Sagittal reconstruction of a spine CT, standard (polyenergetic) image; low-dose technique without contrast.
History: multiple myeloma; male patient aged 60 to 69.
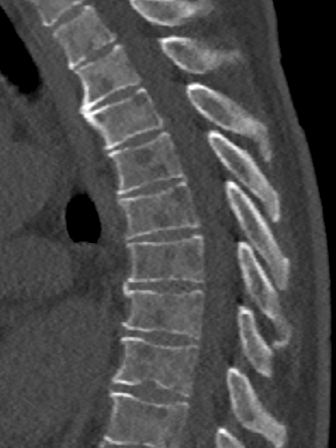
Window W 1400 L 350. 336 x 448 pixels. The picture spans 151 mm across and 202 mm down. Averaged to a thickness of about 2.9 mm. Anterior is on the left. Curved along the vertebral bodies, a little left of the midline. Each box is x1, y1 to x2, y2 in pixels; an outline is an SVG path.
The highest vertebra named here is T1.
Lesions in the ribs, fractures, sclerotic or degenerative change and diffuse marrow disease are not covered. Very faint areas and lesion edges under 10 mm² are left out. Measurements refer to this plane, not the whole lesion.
The image shows T1 to T10.
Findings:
7 mm focal osteolytic lesion, at x1=100 y1=78 x2=111 y2=91. Focal osteolytic lesion, 13 mm, at x1=133 y1=95 x2=154 y2=115. Focal osteolytic lesion, 9 mm, at x1=134 y1=149 x2=152 y2=163. Focal osteolytic lesion, 7 mm, at x1=152 y1=164 x2=166 y2=176. Focal osteolytic lesion, 8 mm, at x1=154 y1=212 x2=167 y2=226. 12 mm focal osteolytic lesion, at x1=170 y1=188 x2=192 y2=206. 6 mm focal osteolytic lesion, at x1=136 y1=258 x2=146 y2=269. 11 mm focal osteolytic lesion, at x1=150 y1=260 x2=170 y2=277. Focal osteolytic lesion, 9 mm, at x1=184 y1=246 x2=194 y2=264. 6 mm focal osteolytic lesion, at x1=153 y1=311 x2=163 y2=324. Focal osteolytic lesion, 7 mm, at x1=137 y1=345 x2=152 y2=354. 5 mm focal osteolytic lesion, at x1=157 y1=408 x2=166 y2=417.
In all, twelve focal osteolytic lesions on this image.